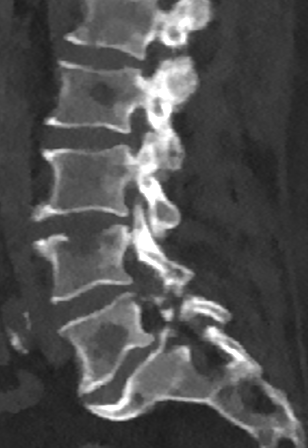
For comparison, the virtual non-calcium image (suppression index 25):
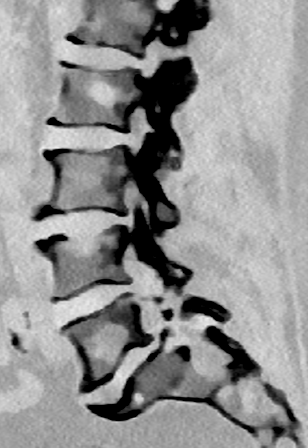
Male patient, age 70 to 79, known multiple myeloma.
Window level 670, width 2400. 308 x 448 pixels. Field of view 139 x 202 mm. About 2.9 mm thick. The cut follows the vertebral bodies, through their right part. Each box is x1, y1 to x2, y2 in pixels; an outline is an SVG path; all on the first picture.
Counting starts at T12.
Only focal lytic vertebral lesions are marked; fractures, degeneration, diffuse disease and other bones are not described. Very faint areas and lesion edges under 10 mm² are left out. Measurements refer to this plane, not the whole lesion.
Top picture: spine CT, sagittal reformat, virtual monoenergetic reconstruction at 40 keV; low-dose, no contrast.
Levels shown: T12 to L5.
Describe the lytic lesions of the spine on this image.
1.3 x 0.9 cm osteolytic lesion, at x1=88 y1=82 x2=115 y2=108.
1.3 x 0.6 cm osteolytic lesion, at x1=61 y1=241 x2=89 y2=253.
1.8 x 1.3 cm osteolytic lesion, at x1=94 y1=324 x2=125 y2=357.